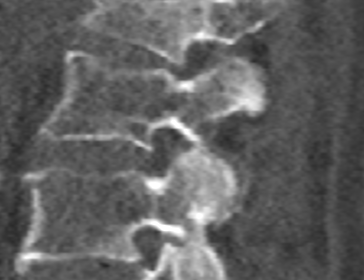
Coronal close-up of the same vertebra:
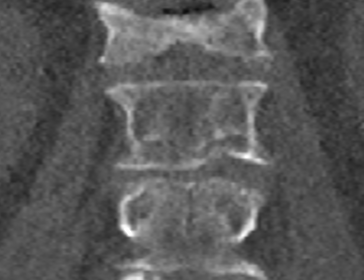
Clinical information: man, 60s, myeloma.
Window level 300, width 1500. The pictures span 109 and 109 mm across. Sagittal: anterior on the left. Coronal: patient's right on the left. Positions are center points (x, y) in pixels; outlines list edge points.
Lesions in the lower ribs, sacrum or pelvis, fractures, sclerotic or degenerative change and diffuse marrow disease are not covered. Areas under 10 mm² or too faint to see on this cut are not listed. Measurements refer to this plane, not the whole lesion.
Two enlarged CT reformats of a vertebra, sagittal then coronal, standard (polyenergetic) image; non-contrast, dual-layer spectral CT.
Region: lumbar spine.
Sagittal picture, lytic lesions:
| Finding | Size | Location |
|---|---|---|
| osteolytic lesion | 5 mm | center (136, 129) |
| osteolytic lesion | 33 mm | outline (52, 171) (110, 173) (113, 180) (124, 182) (126, 195) (129, 190) (138, 199) (146, 195) (147, 210) (126, 222) (107, 220) (100, 236) (74, 232) (72, 249) (59, 252) (50, 239) (50, 220) (41, 199) (41, 182) |
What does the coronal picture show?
| Label | Size on this cut | Position |
|---|---|---|
| osteolytic lesion | 9 mm | center (233, 141) |
| osteolytic lesion | 7 mm | center (235, 219) |
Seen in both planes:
The lesion at center (136, 129) (sagittal) is the one at center (233, 141) (coronal): 5 mm front to back, 8 mm side to side, 4 mm tall.
Sagittal center (94, 211) matches coronal center (235, 219); AP 32 mm, transverse 3 mm, craniocaudal 24 mm.